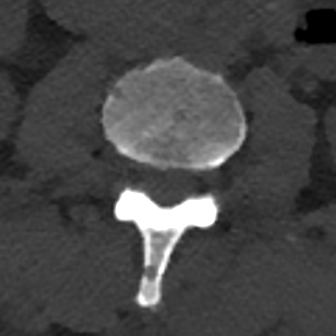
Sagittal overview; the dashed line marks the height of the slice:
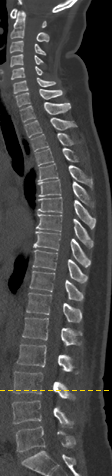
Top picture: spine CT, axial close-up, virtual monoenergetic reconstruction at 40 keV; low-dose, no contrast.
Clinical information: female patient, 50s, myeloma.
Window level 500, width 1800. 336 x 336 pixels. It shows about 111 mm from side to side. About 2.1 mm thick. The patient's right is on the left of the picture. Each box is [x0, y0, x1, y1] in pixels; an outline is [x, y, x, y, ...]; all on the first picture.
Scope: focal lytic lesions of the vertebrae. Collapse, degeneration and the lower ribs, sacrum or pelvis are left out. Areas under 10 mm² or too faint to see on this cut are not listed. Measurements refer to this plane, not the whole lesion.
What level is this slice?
This is L3.
Vertebra: [100, 59, 247, 306].
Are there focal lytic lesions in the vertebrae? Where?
No lytic lesion was outlined on this cut.